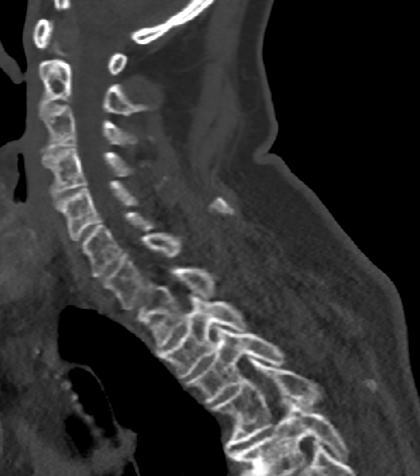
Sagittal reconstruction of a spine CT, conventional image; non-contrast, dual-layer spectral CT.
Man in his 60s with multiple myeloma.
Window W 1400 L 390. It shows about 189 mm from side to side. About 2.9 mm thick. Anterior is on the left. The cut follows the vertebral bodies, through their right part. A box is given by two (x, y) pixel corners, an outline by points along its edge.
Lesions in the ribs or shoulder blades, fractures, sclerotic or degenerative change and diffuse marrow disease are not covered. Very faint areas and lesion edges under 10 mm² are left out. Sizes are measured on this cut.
The image shows C1 to T6.
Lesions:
5 by 4 mm osteolytic lesion, at (53, 82)-(62, 92). 7 by 4 mm osteolytic lesion, at (55, 115)-(69, 126). 11 by 3 mm osteolytic lesion, at (92, 240)-(102, 262). 9 by 6 mm osteolytic lesion, in 2 parts (size of the first), (116, 279)-(134, 294) and (118, 268)-(130, 277). 8 by 4 mm osteolytic lesion, at (152, 291)-(162, 306). Osteolytic lesion, 5 by 3 mm, at (185, 342)-(194, 348). 6 by 2 mm osteolytic lesion, at (194, 322)-(199, 335). Osteolytic lesion, 7 by 5 mm, at (203, 376)-(218, 390). Osteolytic lesion, 13 by 10 mm, at (235, 392)-(260, 414); mean about 80 HU.
In all, nine osteolytic lesions on this image. Largest: 13 by 10 mm.